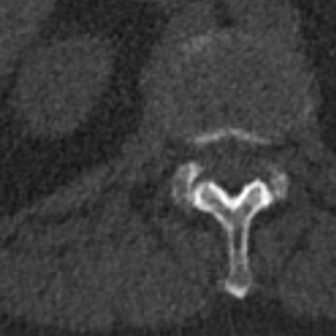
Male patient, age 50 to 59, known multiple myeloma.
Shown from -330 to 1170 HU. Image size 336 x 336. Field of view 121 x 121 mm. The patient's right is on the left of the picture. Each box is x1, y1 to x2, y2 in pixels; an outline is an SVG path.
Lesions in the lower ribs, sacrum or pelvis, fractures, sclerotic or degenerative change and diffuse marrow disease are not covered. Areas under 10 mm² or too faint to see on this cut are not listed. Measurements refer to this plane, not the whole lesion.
Axial CT of the spine, zoomed in, conventional reconstruction; unenhanced low-dose dual-energy scan.
Lumbar spine.
The vertebra's cross-section is at x1=193 y1=131 x2=273 y2=297.
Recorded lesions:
No lytic lesion is recorded on this cut.